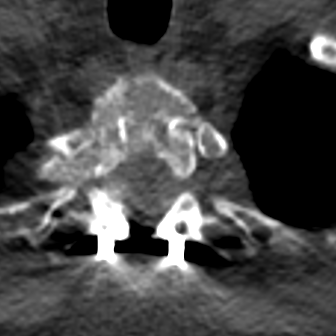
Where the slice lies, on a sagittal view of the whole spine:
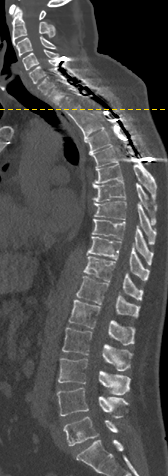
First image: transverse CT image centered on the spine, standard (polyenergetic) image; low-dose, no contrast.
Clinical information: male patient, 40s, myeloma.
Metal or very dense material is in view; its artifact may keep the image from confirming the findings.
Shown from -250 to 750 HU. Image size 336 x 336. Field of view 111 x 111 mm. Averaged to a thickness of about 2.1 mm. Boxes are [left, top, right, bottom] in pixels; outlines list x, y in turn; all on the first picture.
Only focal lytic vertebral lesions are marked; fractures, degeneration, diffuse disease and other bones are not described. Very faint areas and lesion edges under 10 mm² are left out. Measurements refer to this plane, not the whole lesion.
The slice cuts parts of T1, T2 and T3.
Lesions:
No lytic lesion is recorded on this cut.